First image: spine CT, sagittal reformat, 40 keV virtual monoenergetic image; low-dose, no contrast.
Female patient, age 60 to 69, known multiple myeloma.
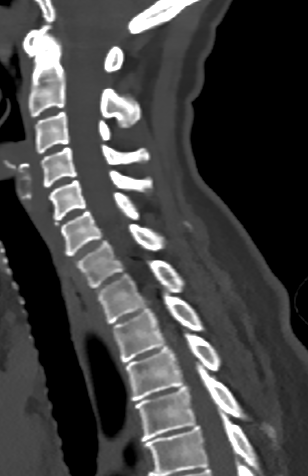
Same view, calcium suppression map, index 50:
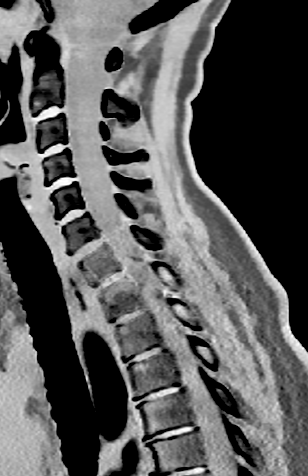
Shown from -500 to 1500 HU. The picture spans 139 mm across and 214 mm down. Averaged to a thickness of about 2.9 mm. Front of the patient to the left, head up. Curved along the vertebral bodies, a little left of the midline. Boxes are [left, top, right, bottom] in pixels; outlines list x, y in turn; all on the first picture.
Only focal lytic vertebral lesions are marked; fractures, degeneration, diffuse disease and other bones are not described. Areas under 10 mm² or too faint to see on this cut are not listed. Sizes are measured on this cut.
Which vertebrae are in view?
Vertebrae in view: C1 to T6.
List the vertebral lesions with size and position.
No lytic lesion is recorded on this cut.